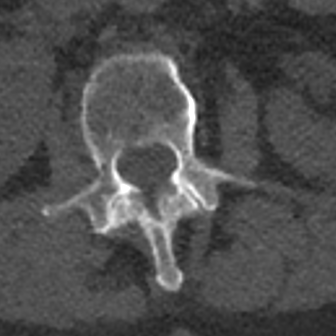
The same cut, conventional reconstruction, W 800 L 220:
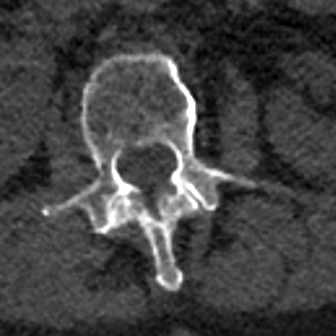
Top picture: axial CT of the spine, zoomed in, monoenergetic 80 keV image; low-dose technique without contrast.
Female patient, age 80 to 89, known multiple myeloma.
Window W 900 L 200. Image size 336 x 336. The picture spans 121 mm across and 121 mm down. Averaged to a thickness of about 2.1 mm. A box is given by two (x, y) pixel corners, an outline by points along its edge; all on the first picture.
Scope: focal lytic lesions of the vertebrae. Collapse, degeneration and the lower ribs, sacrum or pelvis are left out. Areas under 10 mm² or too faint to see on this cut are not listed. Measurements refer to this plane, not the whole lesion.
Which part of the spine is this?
Lumbar spine.
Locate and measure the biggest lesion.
Osteolytic lesion, 16 by 14 mm, at (145, 78)-(183, 121).